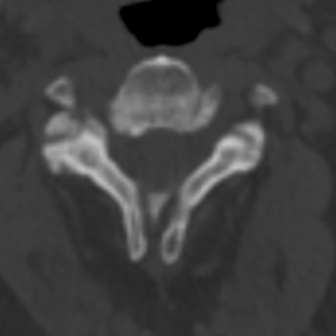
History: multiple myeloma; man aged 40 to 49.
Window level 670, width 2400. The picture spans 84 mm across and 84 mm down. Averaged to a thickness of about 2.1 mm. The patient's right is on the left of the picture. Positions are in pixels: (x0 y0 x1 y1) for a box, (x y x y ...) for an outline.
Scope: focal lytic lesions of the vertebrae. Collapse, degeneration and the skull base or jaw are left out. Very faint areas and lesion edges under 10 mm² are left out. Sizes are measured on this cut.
Axial CT slice, enlarged on the vertebra, conventional image; non-contrast, dual-layer spectral CT.
The slice cuts parts of C2 and C3.
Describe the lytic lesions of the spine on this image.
No lytic lesion is recorded on this cut.